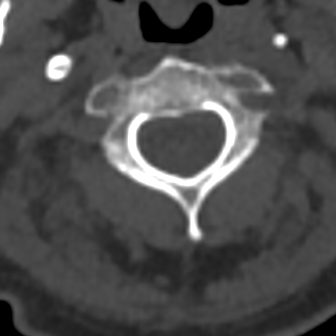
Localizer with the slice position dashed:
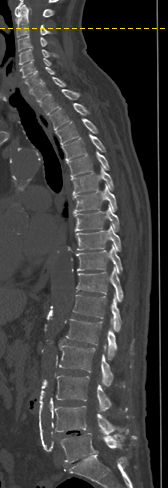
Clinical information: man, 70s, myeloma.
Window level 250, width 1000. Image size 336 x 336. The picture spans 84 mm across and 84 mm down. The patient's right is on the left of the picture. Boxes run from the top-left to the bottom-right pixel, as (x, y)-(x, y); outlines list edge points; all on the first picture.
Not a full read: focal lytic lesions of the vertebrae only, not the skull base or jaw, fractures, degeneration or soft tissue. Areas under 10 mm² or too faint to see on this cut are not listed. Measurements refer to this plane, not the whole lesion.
Top picture: spine CT, axial close-up, standard (polyenergetic) image; unenhanced low-dose dual-energy scan.
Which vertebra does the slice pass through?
The slice passes through C2.
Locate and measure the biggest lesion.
Focal lytic lesion, 9 by 4 mm, at (219, 74)-(254, 90).
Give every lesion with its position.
- Focal lytic lesion, 7 by 4 mm, at (93, 86)-(117, 109).
- Focal lytic lesion, 9 by 4 mm, at (219, 74)-(254, 90).